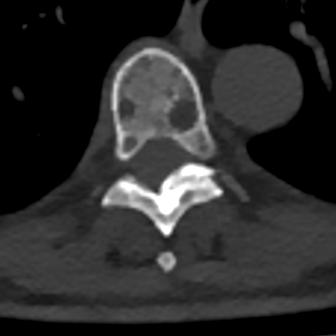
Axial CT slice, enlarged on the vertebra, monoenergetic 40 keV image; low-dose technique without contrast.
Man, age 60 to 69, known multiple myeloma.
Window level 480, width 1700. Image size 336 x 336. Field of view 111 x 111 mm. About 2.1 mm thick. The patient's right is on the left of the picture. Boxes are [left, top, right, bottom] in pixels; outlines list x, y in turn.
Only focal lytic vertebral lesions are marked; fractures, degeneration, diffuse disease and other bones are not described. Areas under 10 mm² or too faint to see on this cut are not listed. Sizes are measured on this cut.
Region: thoracic spine.
Vertebra: [102, 48, 222, 233].
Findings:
7 mm lytic lesion, at [120, 99, 135, 118]. Lytic lesion, 5 mm, at [123, 137, 136, 151]. Lytic lesion, 4 mm, at [140, 57, 151, 67]. Lytic lesion, 11 mm, outline [182, 98, 195, 102, 196, 108, 195, 121, 185, 130, 180, 130, 170, 123, 170, 111].
Summary: four lytic lesions. The largest measures 11 mm.